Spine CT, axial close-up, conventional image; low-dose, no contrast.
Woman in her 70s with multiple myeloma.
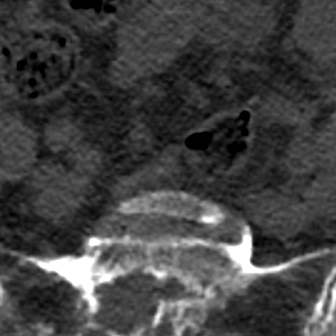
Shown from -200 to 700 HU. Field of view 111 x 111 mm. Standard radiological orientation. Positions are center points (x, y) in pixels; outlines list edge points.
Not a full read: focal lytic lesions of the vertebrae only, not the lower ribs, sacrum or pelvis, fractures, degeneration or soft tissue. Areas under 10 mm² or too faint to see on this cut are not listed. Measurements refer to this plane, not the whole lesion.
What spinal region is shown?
Lumbar spine.
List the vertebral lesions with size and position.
No focal lytic lesion is marked on this image.